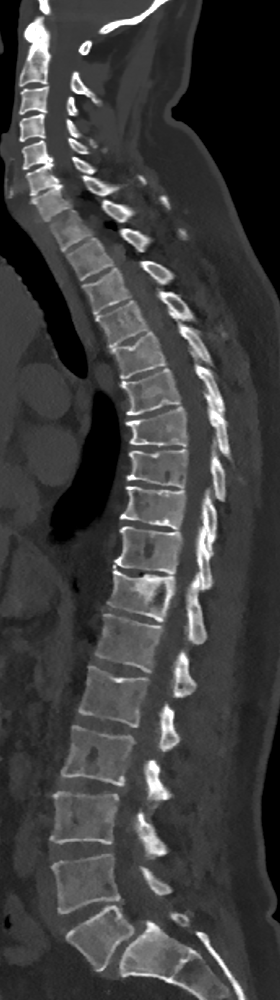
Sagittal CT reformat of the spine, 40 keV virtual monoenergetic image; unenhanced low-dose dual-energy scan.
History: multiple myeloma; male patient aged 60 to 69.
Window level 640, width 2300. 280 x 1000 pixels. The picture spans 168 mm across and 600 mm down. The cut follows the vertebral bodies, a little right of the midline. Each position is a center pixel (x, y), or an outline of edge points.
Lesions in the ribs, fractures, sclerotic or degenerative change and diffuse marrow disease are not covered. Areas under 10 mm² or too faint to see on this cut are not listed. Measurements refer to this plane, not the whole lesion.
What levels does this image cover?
Vertebrae in view: C1 to L5.
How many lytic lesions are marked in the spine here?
Eight lytic lesions.
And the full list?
0.7 x 0.3 cm lytic lesion, at center (131, 315).
0.6 x 0.3 cm lytic lesion, at center (167, 476).
1.3 x 0.8 cm lytic lesion, at center (140, 501).
1.1 x 0.6 cm lytic lesion, at center (149, 549).
1.4 x 0.7 cm lytic lesion, at center (157, 596).
0.9 x 0.6 cm lytic lesion, at center (92, 754).
0.6 x 0.3 cm lytic lesion, at center (75, 819).
0.4 x 0.3 cm lytic lesion, at center (107, 886).